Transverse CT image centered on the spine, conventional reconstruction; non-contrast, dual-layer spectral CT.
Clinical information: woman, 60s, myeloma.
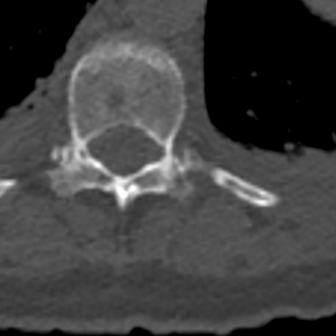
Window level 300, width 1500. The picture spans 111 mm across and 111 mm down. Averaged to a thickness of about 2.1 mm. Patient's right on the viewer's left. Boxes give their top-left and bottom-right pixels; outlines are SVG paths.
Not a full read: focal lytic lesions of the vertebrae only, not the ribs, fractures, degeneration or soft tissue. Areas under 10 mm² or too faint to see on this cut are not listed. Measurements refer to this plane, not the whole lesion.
The slice lies in the thoracic spine.
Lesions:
Focal lytic lesion, 0.5 x 0.3 cm, at x1=110 y1=94 x2=121 y2=104.